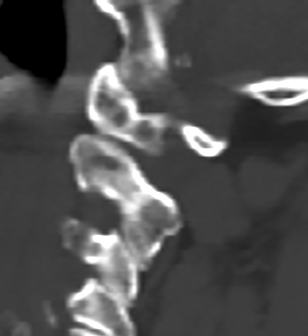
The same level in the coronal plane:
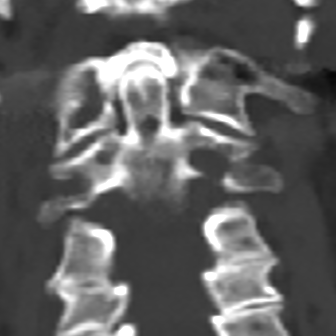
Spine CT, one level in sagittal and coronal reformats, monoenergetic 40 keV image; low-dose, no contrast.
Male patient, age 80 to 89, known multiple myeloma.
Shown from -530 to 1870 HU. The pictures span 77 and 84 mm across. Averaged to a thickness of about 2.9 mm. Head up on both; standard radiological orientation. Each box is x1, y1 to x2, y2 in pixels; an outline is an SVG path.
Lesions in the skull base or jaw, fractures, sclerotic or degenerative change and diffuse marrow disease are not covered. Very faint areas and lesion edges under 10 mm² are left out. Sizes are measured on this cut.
Region: cervical spine.
The pictures are centered on C2. Also in view: C1, C3, C4 and C5.
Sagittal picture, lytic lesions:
Lytic lesion, 0.7 x 0.3 cm, at x1=90 y1=156 x2=118 y2=169.
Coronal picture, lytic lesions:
1.1 x 0.6 cm lytic lesion, outline M88 86L98 91V112L86 123L74 127L72 117L84 104V90Z.